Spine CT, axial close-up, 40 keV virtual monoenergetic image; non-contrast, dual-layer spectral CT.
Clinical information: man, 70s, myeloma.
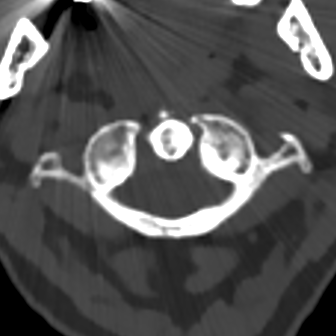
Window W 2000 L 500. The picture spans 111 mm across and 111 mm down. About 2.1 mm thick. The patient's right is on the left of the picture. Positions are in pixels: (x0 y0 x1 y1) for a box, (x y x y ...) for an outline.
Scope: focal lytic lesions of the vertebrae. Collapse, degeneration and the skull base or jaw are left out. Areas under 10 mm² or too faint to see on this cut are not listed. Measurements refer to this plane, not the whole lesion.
The slice cuts parts of C1 and C2.
The vertebra's cross-section is at (32 113 309 237).
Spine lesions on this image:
No lytic lesion is recorded on this cut.